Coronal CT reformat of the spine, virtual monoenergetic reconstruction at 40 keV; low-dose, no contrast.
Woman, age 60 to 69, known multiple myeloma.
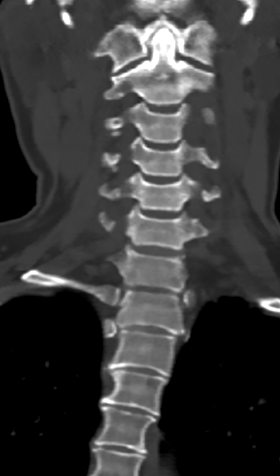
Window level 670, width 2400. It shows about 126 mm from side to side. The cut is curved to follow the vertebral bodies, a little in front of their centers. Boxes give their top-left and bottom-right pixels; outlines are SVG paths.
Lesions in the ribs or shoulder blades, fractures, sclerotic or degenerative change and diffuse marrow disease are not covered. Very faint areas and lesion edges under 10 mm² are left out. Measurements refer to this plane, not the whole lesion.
Vertebrae in view: C1 to T5.
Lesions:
No lytic lesion was outlined on this cut.